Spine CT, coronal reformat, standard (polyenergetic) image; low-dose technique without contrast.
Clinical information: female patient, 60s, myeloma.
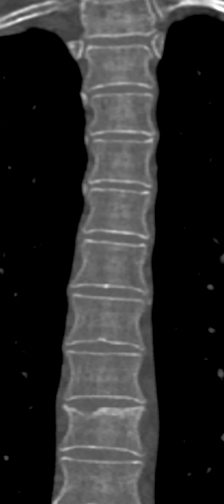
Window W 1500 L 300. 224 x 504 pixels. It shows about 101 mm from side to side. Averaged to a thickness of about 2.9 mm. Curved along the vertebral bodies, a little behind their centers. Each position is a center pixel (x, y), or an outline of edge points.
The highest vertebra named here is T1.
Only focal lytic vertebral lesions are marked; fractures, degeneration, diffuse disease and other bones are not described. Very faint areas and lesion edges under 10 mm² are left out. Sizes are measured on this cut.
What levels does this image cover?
Vertebrae in view: T1 to T10.
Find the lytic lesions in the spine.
6 mm focal osteolytic lesion, at center (101, 11).
Partly shown focal osteolytic lesion, at center (137, 6); attenuation near 110 HU.
6 mm focal osteolytic lesion, at center (138, 170).